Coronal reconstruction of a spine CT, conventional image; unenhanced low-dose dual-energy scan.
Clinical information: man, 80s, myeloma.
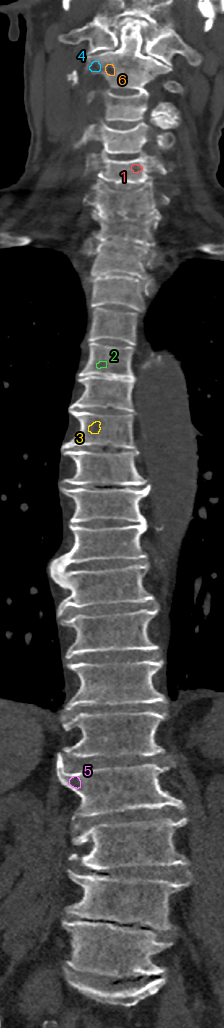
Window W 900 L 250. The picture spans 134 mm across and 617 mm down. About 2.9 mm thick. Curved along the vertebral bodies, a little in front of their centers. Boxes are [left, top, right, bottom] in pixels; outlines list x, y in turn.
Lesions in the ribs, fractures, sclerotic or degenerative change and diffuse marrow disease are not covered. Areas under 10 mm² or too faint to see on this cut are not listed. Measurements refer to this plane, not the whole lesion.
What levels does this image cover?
Vertebrae in view: C1 to L5.
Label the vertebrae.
C1: [59, 18, 201, 65]
C2: [87, 20, 182, 92]
C3: [87, 89, 178, 121]
C4: [80, 117, 177, 153]
C5: [87, 152, 170, 183]
C6: [83, 178, 169, 216]
C7: [93, 211, 159, 245]
T1: [92, 241, 147, 278]
T2: [92, 276, 144, 309]
T3: [89, 308, 136, 344]
T4: [80, 344, 133, 378]
T5: [72, 376, 133, 410]
T6: [64, 412, 134, 447]
T7: [64, 452, 146, 484]
T8: [63, 487, 149, 523]
T9: [52, 525, 146, 568]
T10: [51, 566, 152, 614]
T11: [61, 610, 157, 657]
T12: [67, 661, 165, 708]
L1: [64, 712, 165, 756]
L2: [57, 764, 183, 817]
L3: [70, 818, 188, 869]
L4: [66, 871, 188, 929]
L5: [62, 921, 171, 975]
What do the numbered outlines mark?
1. Focal osteolytic lesion, 6 mm, at [132, 165, 141, 171].
2. Focal osteolytic lesion, 6 mm, at [97, 362, 105, 367].
3. Focal osteolytic lesion, 8 mm, at [89, 422, 99, 432].
4. Focal osteolytic lesion, 6 mm, at [90, 62, 99, 70].
5. Focal osteolytic lesion, 7 mm, at [70, 777, 79, 787].
6. Focal osteolytic lesion, 7 mm, at [106, 65, 113, 74].